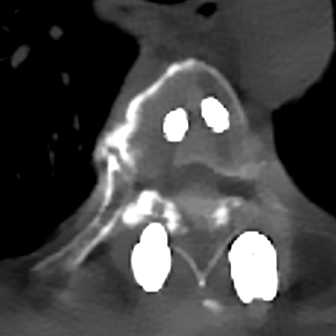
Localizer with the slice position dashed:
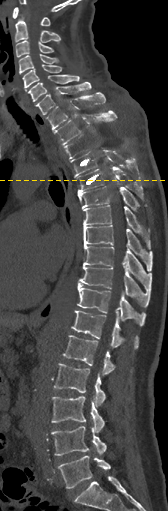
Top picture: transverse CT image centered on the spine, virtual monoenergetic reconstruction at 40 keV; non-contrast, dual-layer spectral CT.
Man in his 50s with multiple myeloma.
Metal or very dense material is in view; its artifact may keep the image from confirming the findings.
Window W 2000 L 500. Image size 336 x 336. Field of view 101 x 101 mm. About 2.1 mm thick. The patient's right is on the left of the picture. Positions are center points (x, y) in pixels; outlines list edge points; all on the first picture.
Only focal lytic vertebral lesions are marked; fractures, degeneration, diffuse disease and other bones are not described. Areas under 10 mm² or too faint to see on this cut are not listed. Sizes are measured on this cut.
The slice passes through T5.
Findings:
No focal lytic lesion is marked on this image.